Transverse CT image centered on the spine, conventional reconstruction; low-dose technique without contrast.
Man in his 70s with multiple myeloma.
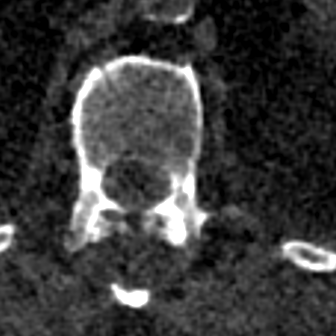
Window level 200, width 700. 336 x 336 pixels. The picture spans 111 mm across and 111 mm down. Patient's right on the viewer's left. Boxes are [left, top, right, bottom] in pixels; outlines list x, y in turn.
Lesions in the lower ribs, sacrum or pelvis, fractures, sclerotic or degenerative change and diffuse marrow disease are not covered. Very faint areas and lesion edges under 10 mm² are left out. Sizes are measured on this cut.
Thoracic and lumbar spine.
The vertebra's cross-section is at [64, 56, 208, 253].
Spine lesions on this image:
No focal lytic lesion is marked on this image.